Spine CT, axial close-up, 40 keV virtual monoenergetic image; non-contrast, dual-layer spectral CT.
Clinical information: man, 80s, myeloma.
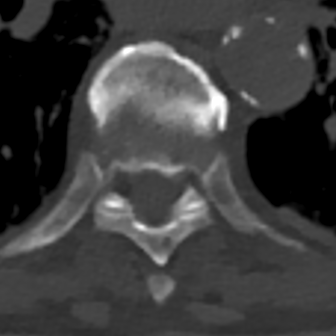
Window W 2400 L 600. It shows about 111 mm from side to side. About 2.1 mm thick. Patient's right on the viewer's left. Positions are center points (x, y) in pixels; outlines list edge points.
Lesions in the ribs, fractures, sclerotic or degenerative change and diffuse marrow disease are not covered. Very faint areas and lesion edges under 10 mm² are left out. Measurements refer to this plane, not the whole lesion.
Thoracic spine.
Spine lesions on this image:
No lytic lesion was outlined on this cut.